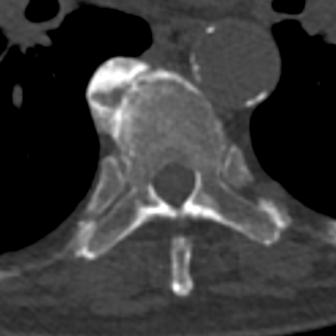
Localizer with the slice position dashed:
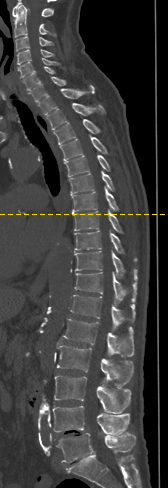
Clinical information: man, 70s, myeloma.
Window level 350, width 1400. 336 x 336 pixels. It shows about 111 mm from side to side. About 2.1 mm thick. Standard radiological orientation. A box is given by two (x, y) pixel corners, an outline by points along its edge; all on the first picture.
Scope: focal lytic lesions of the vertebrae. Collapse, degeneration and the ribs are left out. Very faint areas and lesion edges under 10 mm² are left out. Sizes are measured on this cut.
Top picture: transverse CT image centered on the spine, standard (polyenergetic) image; non-contrast, dual-layer spectral CT.
Levels in the slice: T7 and T8.
Spine lesions on this image:
No lytic lesion is recorded on this cut.